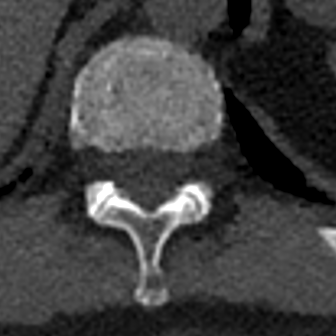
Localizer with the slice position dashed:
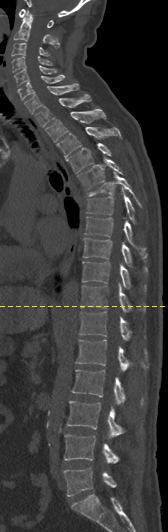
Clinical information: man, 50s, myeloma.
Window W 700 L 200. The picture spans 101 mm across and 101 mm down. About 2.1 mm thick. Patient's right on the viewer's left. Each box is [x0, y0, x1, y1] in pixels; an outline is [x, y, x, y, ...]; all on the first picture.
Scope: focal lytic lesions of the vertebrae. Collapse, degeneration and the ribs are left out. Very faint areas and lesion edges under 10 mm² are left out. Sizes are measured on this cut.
First image: axial CT of the spine, zoomed in, virtual monoenergetic reconstruction at 80 keV; low-dose, no contrast.
The slice cuts parts of T11 and T12.
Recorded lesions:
No focal lytic lesion is marked on this image.